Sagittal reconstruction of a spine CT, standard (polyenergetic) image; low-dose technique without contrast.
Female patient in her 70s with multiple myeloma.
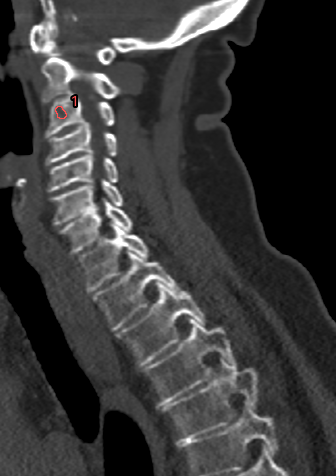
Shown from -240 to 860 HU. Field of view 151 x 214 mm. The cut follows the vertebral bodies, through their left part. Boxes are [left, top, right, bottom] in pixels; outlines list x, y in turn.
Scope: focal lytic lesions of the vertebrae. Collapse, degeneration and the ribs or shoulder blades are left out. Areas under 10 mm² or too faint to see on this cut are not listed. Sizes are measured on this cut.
Vertebrae in view: C1 to T7.
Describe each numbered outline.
1. Focal osteolytic lesion, 5 mm, at [56, 107, 65, 117].